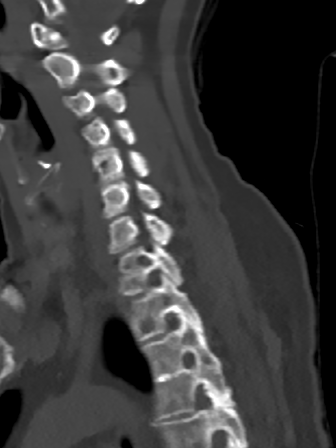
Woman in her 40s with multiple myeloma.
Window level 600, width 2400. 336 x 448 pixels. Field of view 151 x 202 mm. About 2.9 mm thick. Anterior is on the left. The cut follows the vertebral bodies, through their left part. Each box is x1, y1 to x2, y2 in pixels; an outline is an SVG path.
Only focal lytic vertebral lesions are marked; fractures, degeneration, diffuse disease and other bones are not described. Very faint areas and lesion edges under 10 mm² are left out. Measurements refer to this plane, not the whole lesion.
Spine CT, sagittal reformat, virtual monoenergetic reconstruction at 40 keV; low-dose technique without contrast.
The image shows C1 to T5.
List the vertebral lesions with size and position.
- 0.7 x 0.4 cm lytic lesion, at x1=136 y1=256 x2=150 y2=265.
- 0.8 x 0.7 cm lytic lesion, at x1=140 y1=316 x2=154 y2=332.